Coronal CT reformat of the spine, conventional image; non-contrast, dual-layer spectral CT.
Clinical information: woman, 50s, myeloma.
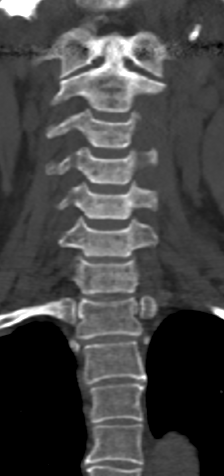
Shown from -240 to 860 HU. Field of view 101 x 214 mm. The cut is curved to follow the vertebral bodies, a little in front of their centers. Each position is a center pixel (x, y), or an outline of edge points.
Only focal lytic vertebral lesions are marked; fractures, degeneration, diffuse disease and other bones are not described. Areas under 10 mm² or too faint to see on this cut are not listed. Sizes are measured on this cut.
Vertebrae in view: C1 to T5.
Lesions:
7 x 3 mm focal osteolytic lesion, at center (112, 91). Focal osteolytic lesion, 9 x 4 mm, at center (88, 276).
Total: two focal osteolytic lesions. The largest measures 9 x 4 mm.